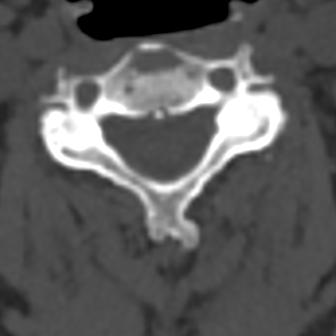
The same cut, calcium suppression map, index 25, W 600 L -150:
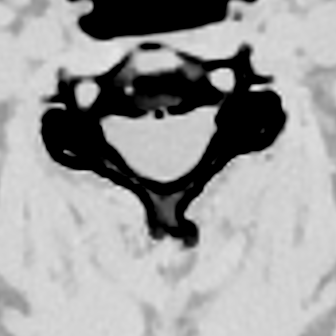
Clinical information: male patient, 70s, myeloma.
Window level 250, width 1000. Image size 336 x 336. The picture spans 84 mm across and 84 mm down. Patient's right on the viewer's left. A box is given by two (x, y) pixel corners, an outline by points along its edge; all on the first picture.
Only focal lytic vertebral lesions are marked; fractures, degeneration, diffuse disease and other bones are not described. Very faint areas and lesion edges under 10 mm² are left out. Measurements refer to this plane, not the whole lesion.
First image: axial CT of the spine, zoomed in, conventional reconstruction; non-contrast, dual-layer spectral CT.
The slice lies in the cervical spine.
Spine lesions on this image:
12 by 5 mm focal osteolytic lesion, at (133, 52)-(181, 71).